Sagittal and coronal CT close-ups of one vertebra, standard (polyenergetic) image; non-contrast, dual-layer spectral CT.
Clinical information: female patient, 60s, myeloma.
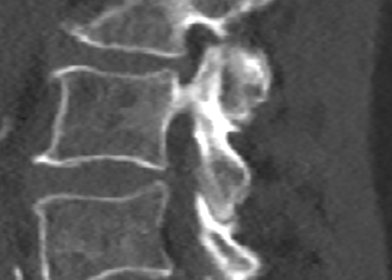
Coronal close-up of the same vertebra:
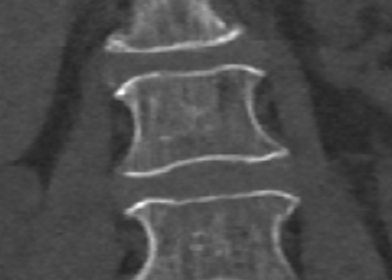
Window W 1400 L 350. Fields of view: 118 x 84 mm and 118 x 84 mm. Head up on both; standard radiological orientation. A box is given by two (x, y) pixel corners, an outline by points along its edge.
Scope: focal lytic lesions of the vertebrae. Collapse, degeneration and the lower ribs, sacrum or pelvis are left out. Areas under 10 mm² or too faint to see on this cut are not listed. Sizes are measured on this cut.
Lumbar spine.
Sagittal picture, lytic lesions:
Focal lytic lesion, 14 by 7 mm, at (68, 74)-(102, 116).
Focal lytic lesion, 7 by 6 mm, seen as 3 separate areas, of which the first was measured, (117, 85)-(135, 107), (123, 132)-(141, 149) and (107, 114)-(122, 128).
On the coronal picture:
Focal lytic lesion, 12 by 6 mm, at (217, 72)-(237, 111).
Focal lytic lesion, partly visible, at (183, 251)-(192, 279).
Focal lytic lesion, 7 by 5 mm, at (226, 226)-(247, 241).
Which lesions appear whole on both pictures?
The lesion at (68, 74)-(102, 116) (sagittal) is the one at (217, 72)-(237, 111) (coronal): 10 mm front to back, 6 mm side to side, 13 mm tall.